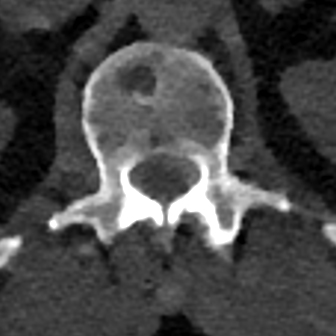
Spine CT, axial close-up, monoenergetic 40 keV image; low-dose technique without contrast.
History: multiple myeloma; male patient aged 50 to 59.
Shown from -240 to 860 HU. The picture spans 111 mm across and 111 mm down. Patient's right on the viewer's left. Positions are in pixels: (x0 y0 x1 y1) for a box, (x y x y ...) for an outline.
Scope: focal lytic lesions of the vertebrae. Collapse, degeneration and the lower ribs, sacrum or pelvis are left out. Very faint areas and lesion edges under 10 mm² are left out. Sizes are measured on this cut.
The slice lies in the lumbar spine.
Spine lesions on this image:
Focal lytic lesion, 14 by 10 mm, at (118 64 155 95).
Summary: one focal lytic lesion.